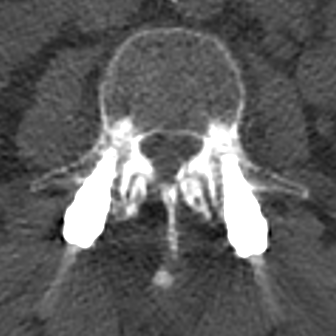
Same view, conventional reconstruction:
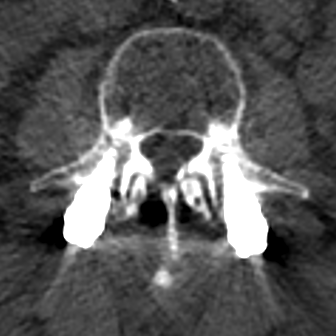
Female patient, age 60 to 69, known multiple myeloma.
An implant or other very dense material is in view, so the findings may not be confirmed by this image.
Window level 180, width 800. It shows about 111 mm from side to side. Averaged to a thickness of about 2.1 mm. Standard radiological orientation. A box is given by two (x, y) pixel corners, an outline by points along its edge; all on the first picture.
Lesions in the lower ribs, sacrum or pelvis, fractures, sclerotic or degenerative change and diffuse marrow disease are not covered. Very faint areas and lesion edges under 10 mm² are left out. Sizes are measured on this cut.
Top picture: spine CT, axial close-up, monoenergetic 120 keV image; low-dose technique without contrast.
Region: lumbar spine.
Vertebra: (31, 28)-(307, 251).
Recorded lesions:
No lytic lesion is recorded on this cut.